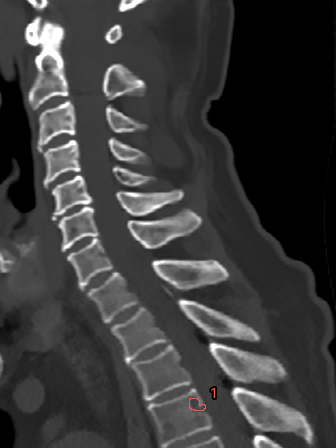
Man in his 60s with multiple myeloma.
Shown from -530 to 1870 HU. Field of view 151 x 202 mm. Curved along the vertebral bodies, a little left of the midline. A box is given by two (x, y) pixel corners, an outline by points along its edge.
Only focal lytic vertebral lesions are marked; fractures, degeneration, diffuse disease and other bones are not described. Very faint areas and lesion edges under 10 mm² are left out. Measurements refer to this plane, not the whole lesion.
Spine CT, sagittal reformat, virtual monoenergetic reconstruction at 40 keV; unenhanced low-dose dual-energy scan.
Levels shown: C1 to T5.
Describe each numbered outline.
1. 0.7 x 0.4 cm lytic lesion, at (190, 399)-(204, 409).